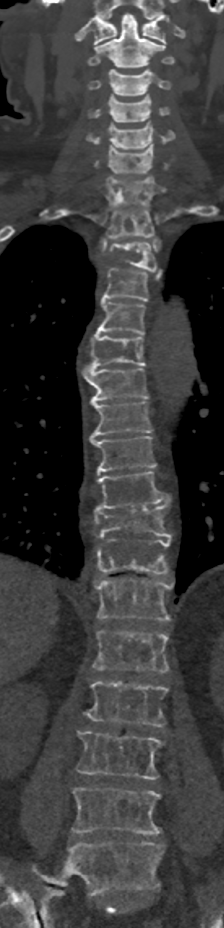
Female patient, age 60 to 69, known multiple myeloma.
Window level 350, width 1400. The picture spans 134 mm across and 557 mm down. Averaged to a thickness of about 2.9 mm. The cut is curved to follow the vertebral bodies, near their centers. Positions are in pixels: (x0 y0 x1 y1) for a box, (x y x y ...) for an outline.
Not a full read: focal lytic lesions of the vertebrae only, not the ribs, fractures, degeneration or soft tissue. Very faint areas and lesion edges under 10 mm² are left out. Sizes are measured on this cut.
Coronal CT reformat of the spine, conventional image; low-dose, no contrast.
Levels shown: C1 to L5.
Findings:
Osteolytic lesion, 6 x 4 mm, at (113 184 122 191).
Osteolytic lesion, 8 x 5 mm, seen as 3 separate areas, of which the first was measured, (123 219 132 231), (114 215 121 227) and (138 218 144 224).
Osteolytic lesion, 18 x 8 mm, at (113 249 141 261); about 70 HU inside.
Osteolytic lesion, 14 x 8 mm, seen as 2 separate areas, of which the first was measured, (109 272 122 293) and (135 285 144 295); about 90 HU inside.
Osteolytic lesion, 11 x 6 mm, at (130 308 139 325); about 90 HU inside.
Osteolytic lesion, 26 x 11 mm, at (94 341 137 358); about 60 HU inside.
Osteolytic lesion, 9 x 5 mm, at (134 373 142 387).
Osteolytic lesion, 10 x 6 mm, at (109 444 119 460).
Osteolytic lesion, 28 x 15 mm, outline (125 479 129 480 132 484 141 479 148 482 151 488 149 499 145 501 122 501 119 499 114 504 109 504 107 502 106 482); about 40 HU inside.
Osteolytic lesion, 10 x 6 mm, at (142 515 153 527).
Osteolytic lesion, 38 x 17 mm, outline (119 540 136 540 148 545 160 544 163 551 156 555 155 560 148 562 146 565 139 565 136 559 133 558 129 563 117 566 113 557 109 555 109 567 104 567 101 556 101 541 110 543); about 60 HU inside.
Osteolytic lesion, 11 x 6 mm, seen as 2 separate areas, of which the first was measured, (102 591 113 608) and (122 591 131 602).
Osteolytic lesion, 7 x 5 mm, at (150 589 157 600).
Osteolytic lesion, 32 x 15 mm, seen as 3 separate areas, of which the first was measured, outline (108 634 112 637 118 637 119 641 114 649 119 656 122 655 124 648 123 643 130 642 133 639 149 647 149 659 147 661 141 661 138 657 132 658 129 661 124 661 122 658 116 660 106 659 104 652 101 649 102 637 103 635), (154 639 160 648) and (156 656 162 666); about 60 HU inside.
Osteolytic lesion, 22 x 12 mm, seen as 3 separate areas, of which the first was measured, outline (130 689 138 690 141 692 142 702 136 707 130 707 130 705 127 704 123 707 122 711 117 710 113 713 112 711 114 708 120 707 119 698 122 691), (147 690 162 717) and outline (97 686 114 688 113 693 109 697 109 700 103 703 103 713 105 715 104 718 98 714 100 703 96 689); about 50 HU inside.
Osteolytic lesion, 5 x 4 mm, at (128 712 134 719).
Osteolytic lesion, 9 x 5 mm, at (78 757 89 768).
Osteolytic lesion, 22 x 15 mm, seen as 2 separate areas, of which the first was measured, (124 740 149 774) and (107 742 123 763); about 20 HU inside.
Osteolytic lesion, 22 x 12 mm, at (117 800 149 823); about 30 HU inside.
Osteolytic lesion, 22 x 17 mm, at (81 849 117 877); about 50 HU inside.
Osteolytic lesion, 7 x 5 mm, at (128 863 138 873).